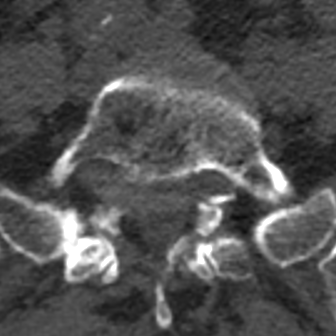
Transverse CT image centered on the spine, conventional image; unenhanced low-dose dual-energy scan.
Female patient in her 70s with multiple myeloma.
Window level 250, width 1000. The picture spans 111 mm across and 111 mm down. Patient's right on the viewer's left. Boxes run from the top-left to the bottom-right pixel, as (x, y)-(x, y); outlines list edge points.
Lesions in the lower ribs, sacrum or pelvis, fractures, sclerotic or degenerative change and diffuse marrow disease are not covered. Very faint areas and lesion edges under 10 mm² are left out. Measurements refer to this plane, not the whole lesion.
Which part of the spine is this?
The slice lies in the lumbar spine.
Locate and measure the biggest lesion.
Focal lytic lesion, 10 by 6 mm, outline (174, 132) (176, 140) (183, 145) (185, 151) (185, 155) (180, 160) (175, 160) (174, 153) (162, 147) (164, 139).
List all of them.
Focal lytic lesion, 8 by 5 mm, at (114, 117)-(135, 135).
Focal lytic lesion, 10 by 6 mm, outline (174, 132) (176, 140) (183, 145) (185, 151) (185, 155) (180, 160) (175, 160) (174, 153) (162, 147) (164, 139).